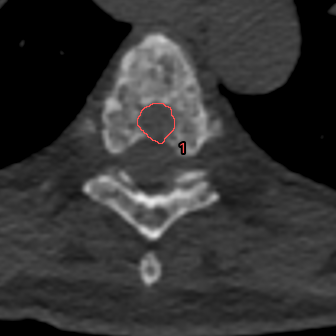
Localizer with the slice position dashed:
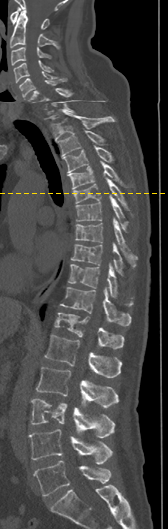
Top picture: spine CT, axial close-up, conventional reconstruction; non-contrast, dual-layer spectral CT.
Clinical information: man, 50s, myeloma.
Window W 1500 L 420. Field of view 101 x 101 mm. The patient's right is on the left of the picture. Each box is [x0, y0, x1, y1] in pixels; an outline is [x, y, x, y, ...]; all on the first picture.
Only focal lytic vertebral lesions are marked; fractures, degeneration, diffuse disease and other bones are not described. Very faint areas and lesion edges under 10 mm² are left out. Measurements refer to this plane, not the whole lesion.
The slice cuts parts of T5 and T6.
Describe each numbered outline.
1. Focal lytic lesion, 1.2 x 1.0 cm, at [138, 104, 173, 142]; about 70 HU inside.